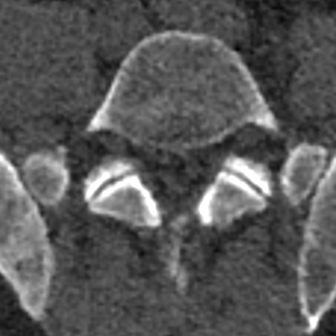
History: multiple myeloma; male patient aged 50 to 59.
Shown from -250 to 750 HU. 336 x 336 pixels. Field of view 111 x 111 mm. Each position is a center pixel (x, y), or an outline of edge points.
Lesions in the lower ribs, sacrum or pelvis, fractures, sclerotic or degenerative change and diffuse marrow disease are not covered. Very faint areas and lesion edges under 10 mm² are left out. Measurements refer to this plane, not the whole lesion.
Spine CT, axial close-up, conventional reconstruction; non-contrast, dual-layer spectral CT.
Lumbar spine.
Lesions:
No lytic lesion is recorded on this cut.